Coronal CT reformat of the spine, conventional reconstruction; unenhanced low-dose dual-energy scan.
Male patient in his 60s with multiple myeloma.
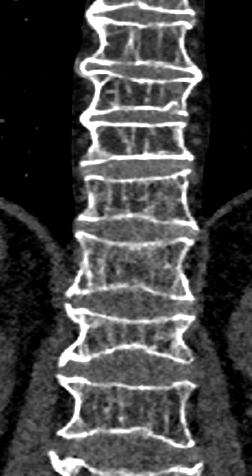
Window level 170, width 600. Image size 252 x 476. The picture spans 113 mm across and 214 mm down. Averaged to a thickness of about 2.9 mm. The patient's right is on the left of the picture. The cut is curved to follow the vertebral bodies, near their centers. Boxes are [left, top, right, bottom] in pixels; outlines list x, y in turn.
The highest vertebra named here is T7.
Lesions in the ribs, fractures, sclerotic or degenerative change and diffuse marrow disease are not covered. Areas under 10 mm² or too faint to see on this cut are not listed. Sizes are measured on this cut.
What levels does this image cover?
Vertebrae in view: T7 to L3.
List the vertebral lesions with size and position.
Focal osteolytic lesion, partly visible, seen as 2 separate areas, [165, 0, 179, 8] and [104, 0, 133, 4].
Focal osteolytic lesion, 20 x 15 mm, seen as 2 separate areas, of which the first was measured, [141, 29, 177, 61] and [104, 25, 127, 58].
Focal osteolytic lesion, 23 x 14 mm, seen as 2 separate areas, of which the first was measured, [98, 78, 146, 109] and [149, 85, 172, 105].
Focal osteolytic lesion, 15 x 11 mm, seen as 3 separate areas, of which the first was measured, [149, 127, 180, 151], [99, 127, 125, 154] and [134, 128, 148, 153].
Focal osteolytic lesion, 14 x 8 mm, seen as 7 separate areas, of which the first was measured, [126, 183, 144, 212], [111, 184, 122, 208], [147, 182, 161, 197], [156, 201, 166, 217], [167, 184, 181, 196], [174, 202, 185, 218] and [97, 198, 106, 214].
Focal osteolytic lesion, 14 x 6 mm, at [89, 242, 103, 270].
Focal osteolytic lesion, 9 x 5 mm, at [86, 331, 99, 349].
Focal osteolytic lesion, 8 x 4 mm, seen as 3 separate areas, of which the first was measured, [145, 328, 155, 344], [158, 340, 170, 351] and [161, 321, 174, 331].
Focal osteolytic lesion, 14 x 10 mm, outline [90, 393, 94, 395, 94, 400, 88, 405, 92, 407, 93, 410, 97, 408, 98, 399, 107, 403, 101, 407, 101, 415, 96, 413, 94, 415, 94, 424, 85, 422, 80, 415, 82, 404, 90, 396].
Focal osteolytic lesion, 25 x 9 mm, seen as 2 separate areas, of which the first was measured, [166, 390, 187, 442] and [154, 412, 164, 433].
Focal osteolytic lesion, partly visible, at [76, 468, 90, 475].